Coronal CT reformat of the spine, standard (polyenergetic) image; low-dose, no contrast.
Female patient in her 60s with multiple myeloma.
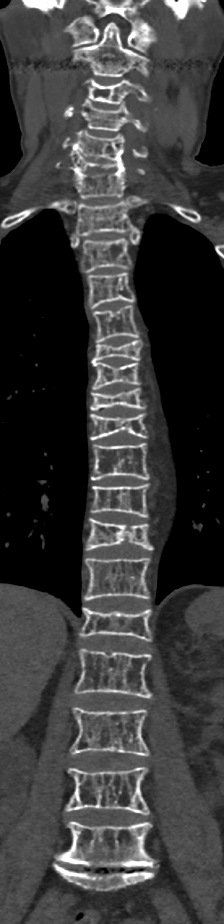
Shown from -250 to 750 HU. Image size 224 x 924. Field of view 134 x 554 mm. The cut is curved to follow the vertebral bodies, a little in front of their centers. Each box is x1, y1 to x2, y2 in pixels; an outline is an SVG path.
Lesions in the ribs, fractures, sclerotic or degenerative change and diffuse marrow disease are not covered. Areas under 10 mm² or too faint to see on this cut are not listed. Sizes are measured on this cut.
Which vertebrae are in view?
Levels shown: C1 to L5.
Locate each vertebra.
C1: x1=67 y1=15 x2=155 y2=52; C2: x1=73 y1=23 x2=148 y2=76; C3: x1=85 y1=79 x2=148 y2=103; C4: x1=65 y1=100 x2=145 y2=131; C5: x1=62 y1=130 x2=124 y2=158; C6: x1=55 y1=148 x2=147 y2=173; C7: x1=74 y1=169 x2=126 y2=198; T1: x1=76 y1=201 x2=131 y2=235; T2: x1=81 y1=239 x2=131 y2=271; T3: x1=88 y1=273 x2=134 y2=308; T4: x1=93 y1=306 x2=139 y2=341; T5: x1=93 y1=341 x2=142 y2=362; T6: x1=93 y1=363 x2=139 y2=388; T7: x1=91 y1=389 x2=145 y2=409; T8: x1=91 y1=415 x2=147 y2=438; T9: x1=91 y1=443 x2=148 y2=479; T10: x1=91 y1=484 x2=148 y2=516; T11: x1=86 y1=519 x2=153 y2=549; T12: x1=84 y1=558 x2=150 y2=599; L1: x1=80 y1=608 x2=152 y2=640; L2: x1=75 y1=650 x2=151 y2=697; L3: x1=71 y1=708 x2=148 y2=755; L4: x1=65 y1=768 x2=148 y2=814; L5: x1=57 y1=821 x2=155 y2=867
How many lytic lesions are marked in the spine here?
22 focal lytic lesions.
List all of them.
16 x 10 mm focal lytic lesion, at x1=99 y1=48 x2=124 y2=64.
9 x 5 mm focal lytic lesion, at x1=94 y1=89 x2=108 y2=96.
8 x 4 mm focal lytic lesion, at x1=112 y1=89 x2=118 y2=100.
7 x 4 mm focal lytic lesion, at x1=106 y1=146 x2=112 y2=156.
11 x 7 mm focal lytic lesion, in 2 parts (size of the first), x1=95 y1=176 x2=108 y2=192 and x1=85 y1=177 x2=95 y2=185.
7 x 3 mm focal lytic lesion, at x1=101 y1=221 x2=110 y2=226.
12 x 6 mm focal lytic lesion, at x1=84 y1=250 x2=96 y2=268.
13 x 8 mm focal lytic lesion, at x1=103 y1=245 x2=122 y2=259.
12 x 6 mm focal lytic lesion, in 2 parts (size of the first), x1=112 y1=287 x2=130 y2=297 and x1=94 y1=289 x2=103 y2=302.
22 x 14 mm focal lytic lesion, outline M127 309L129 310V320L131 323L132 331L127 326H124L123 330L119 332H117L114 328L110 330V328L108 327L106 329V334H104L101 327V322L99 320V316H104V319L109 322L112 320L113 317L124 321L125 312Z.
6 x 3 mm focal lytic lesion, in 2 parts (size of the first), x1=123 y1=369 x2=132 y2=374 and x1=104 y1=368 x2=111 y2=373.
6 x 5 mm focal lytic lesion, at x1=107 y1=421 x2=115 y2=429.
8 x 5 mm focal lytic lesion, at x1=130 y1=421 x2=140 y2=432.
29 x 15 mm focal lytic lesion, outline M119 449H126L129 451L140 449L142 452L140 458L142 465L141 473L124 470V457L118 459L113 465L111 471L101 473L99 470V461L103 456L99 455V451Z.
14 x 8 mm focal lytic lesion, in 3 parts (size of the first), x1=129 y1=490 x2=141 y2=510, x1=98 y1=490 x2=106 y2=506 and x1=110 y1=491 x2=119 y2=507.
12 x 5 mm focal lytic lesion, in 2 parts (size of the first), x1=97 y1=525 x2=116 y2=533 and x1=136 y1=529 x2=140 y2=537.
16 x 7 mm focal lytic lesion, in 3 parts (size of the first), x1=98 y1=566 x2=109 y2=592, x1=132 y1=562 x2=142 y2=576 and x1=117 y1=578 x2=127 y2=590.
12 x 9 mm focal lytic lesion, in 3 parts (size of the first), x1=130 y1=617 x2=144 y2=635, x1=96 y1=619 x2=108 y2=629 and x1=85 y1=624 x2=92 y2=632.
21 x 14 mm focal lytic lesion, in 4 parts (size of the first), x1=85 y1=655 x2=108 y2=688, x1=127 y1=659 x2=143 y2=691, x1=109 y1=658 x2=116 y2=667 and x1=117 y1=680 x2=121 y2=687.
22 x 9 mm focal lytic lesion, in 5 parts (size of the first), x1=122 y1=714 x2=137 y2=750, x1=99 y1=727 x2=109 y2=746, x1=77 y1=737 x2=87 y2=749, x1=111 y1=715 x2=119 y2=720 and x1=117 y1=723 x2=122 y2=731.
19 x 8 mm focal lytic lesion, in 6 parts (size of the first), x1=114 y1=776 x2=129 y2=806, x1=81 y1=778 x2=95 y2=804, x1=128 y1=774 x2=135 y2=786, x1=104 y1=775 x2=109 y2=784, x1=109 y1=789 x2=114 y2=800 and x1=101 y1=797 x2=105 y2=805.
17 x 12 mm focal lytic lesion, in 2 parts (size of the first), x1=104 y1=829 x2=131 y2=848 and x1=79 y1=829 x2=92 y2=845.